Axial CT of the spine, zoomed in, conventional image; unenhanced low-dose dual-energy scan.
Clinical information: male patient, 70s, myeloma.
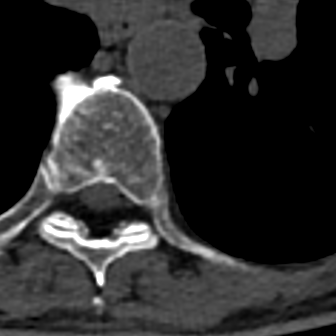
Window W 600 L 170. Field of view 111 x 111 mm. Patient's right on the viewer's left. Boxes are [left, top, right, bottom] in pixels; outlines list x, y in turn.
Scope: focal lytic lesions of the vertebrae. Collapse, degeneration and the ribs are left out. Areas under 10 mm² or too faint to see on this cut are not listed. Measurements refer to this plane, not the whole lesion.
Region: thoracic spine.
Recorded lesions:
No lytic lesion is recorded on this cut.